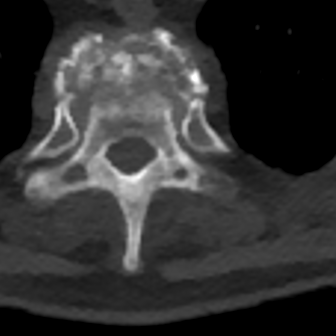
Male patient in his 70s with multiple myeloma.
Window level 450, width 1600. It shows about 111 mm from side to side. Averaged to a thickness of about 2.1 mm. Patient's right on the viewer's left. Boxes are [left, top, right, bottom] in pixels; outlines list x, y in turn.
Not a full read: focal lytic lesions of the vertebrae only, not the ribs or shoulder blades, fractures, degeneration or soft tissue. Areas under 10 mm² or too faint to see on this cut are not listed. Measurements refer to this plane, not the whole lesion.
Axial CT slice, enlarged on the vertebra, 40 keV virtual monoenergetic image; non-contrast, dual-layer spectral CT.
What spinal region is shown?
Region: thoracic spine.
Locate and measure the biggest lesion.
No lytic lesion is recorded on this cut.